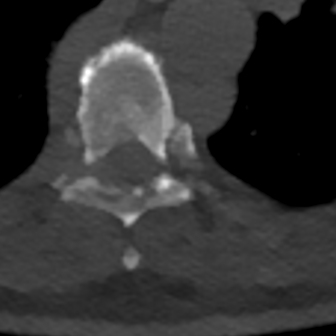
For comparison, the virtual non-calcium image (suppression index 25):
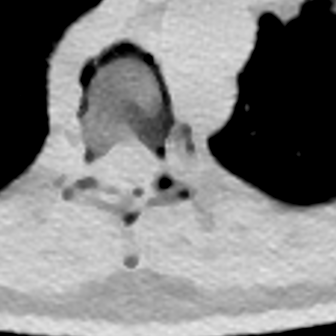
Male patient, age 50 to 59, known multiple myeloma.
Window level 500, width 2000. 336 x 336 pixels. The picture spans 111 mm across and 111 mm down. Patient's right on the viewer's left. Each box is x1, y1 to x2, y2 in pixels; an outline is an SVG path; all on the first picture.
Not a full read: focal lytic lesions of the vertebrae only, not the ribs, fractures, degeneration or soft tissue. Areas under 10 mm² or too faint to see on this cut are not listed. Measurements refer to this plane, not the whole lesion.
First image: axial CT slice, enlarged on the vertebra, virtual monoenergetic reconstruction at 40 keV; low-dose, no contrast.
The slice lies in the thoracic spine.
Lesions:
No lytic lesion was outlined on this cut.